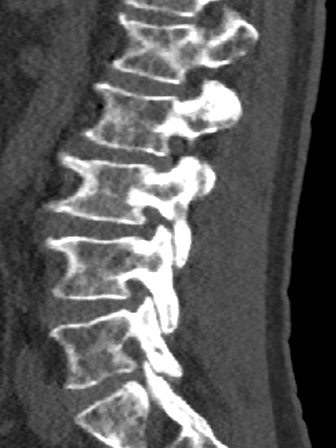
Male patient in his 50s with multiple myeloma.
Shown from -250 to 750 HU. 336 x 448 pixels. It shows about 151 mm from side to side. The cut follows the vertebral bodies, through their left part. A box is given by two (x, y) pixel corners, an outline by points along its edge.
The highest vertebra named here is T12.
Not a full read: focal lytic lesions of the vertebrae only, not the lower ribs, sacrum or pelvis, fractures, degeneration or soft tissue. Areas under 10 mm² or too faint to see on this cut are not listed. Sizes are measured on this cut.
Sagittal reconstruction of a spine CT, conventional reconstruction; unenhanced low-dose dual-energy scan.
The image shows T12 to L5.
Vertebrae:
T12: (126, 0)-(212, 16)
L1: (112, 10)-(256, 83)
L2: (84, 81)-(239, 192)
L3: (49, 154)-(199, 266)
L4: (46, 225)-(178, 333)
L5: (51, 297)-(180, 387)
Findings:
Osteolytic lesion, 0.6 x 0.3 cm, at (127, 57)-(138, 64). 0.6 x 0.4 cm osteolytic lesion, in 3 parts (size of the first), (157, 31)-(168, 44), (174, 28)-(184, 36) and (142, 29)-(152, 34). 2.5 x 1.1 cm osteolytic lesion, in 4 parts (size of the first), outline (149, 101) (169, 102) (170, 107) (161, 123) (154, 124) (151, 127) (151, 133) (146, 143) (142, 146) (136, 146) (133, 143) (135, 133) (141, 130) (136, 128) (133, 124) (151, 123) (150, 121) (138, 118) (139, 113) (147, 106), (103, 124)-(115, 139), (114, 97)-(130, 105) and (154, 133)-(161, 149). 1.8 x 1.4 cm osteolytic lesion, at (97, 167)-(136, 199). 1.4 x 0.6 cm osteolytic lesion, in 2 parts (size of the first), (80, 243)-(108, 255) and (107, 252)-(130, 269). Osteolytic lesion, 2.0 x 1.3 cm, in 3 parts (size of the first), outline (100, 322) (104, 323) (104, 327) (98, 333) (98, 338) (94, 343) (90, 344) (83, 353) (76, 351) (76, 346) (63, 336) (63, 329) (78, 330) (90, 328), (113, 329)-(125, 340) and (78, 360)-(90, 371).
Summary: six osteolytic lesions. Largest: 2.5 x 1.1 cm.